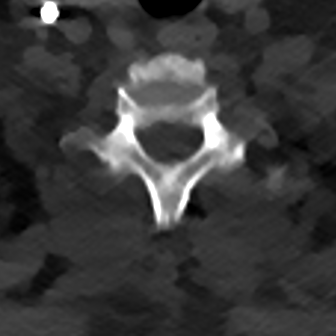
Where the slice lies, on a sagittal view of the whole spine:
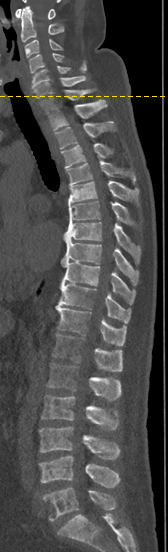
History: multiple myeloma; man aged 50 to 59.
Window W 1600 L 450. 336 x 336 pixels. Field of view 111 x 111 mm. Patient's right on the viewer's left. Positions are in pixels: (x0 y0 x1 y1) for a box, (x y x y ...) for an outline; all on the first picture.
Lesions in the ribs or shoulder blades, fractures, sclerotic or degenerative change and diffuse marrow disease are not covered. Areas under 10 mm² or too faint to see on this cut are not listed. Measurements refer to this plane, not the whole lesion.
Top picture: transverse CT image centered on the spine, 40 keV virtual monoenergetic image; low-dose technique without contrast.
Levels in the slice: C6 and C7.
The vertebra's cross-section is at (62 88 274 226).
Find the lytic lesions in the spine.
No focal lytic lesion is marked on this image.